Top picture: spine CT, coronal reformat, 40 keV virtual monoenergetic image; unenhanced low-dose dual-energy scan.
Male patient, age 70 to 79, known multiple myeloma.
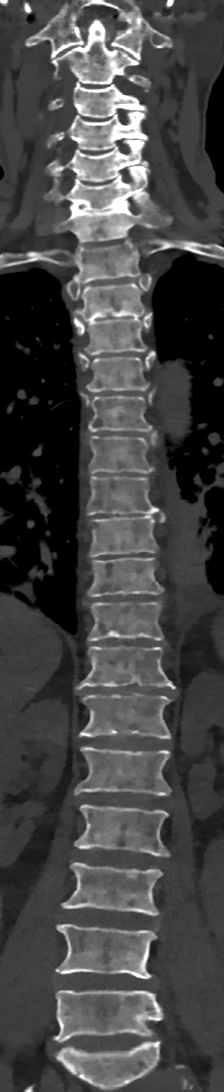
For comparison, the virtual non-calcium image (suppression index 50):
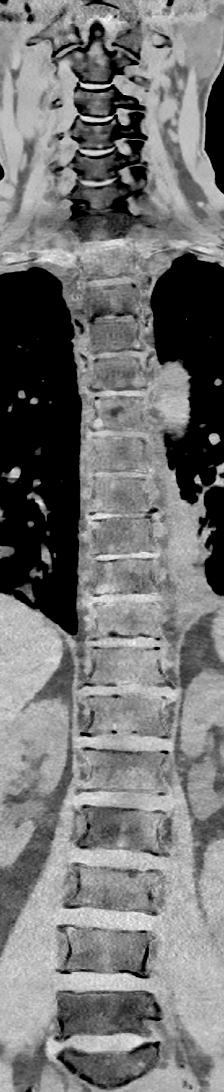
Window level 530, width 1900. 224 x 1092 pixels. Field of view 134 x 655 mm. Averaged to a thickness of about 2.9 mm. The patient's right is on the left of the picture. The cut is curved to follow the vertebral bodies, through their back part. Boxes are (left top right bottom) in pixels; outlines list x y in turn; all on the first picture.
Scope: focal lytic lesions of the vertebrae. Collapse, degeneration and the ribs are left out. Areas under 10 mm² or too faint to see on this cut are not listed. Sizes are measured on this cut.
Vertebrae in view: C1 to L5.
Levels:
C1: (25 12 172 59)
C2: (52 21 150 87)
C3: (49 83 144 117)
C4: (48 111 147 149)
C5: (46 140 146 181)
C6: (44 167 148 211)
C7: (39 192 171 242)
T1: (76 240 139 282)
T2: (81 283 144 320)
T3: (85 317 146 354)
T4: (87 358 149 392)
T5: (88 396 151 431)
T6: (88 436 152 472)
T7: (87 477 157 514)
T8: (88 517 157 556)
T9: (87 558 163 596)
T10: (88 602 162 640)
T11: (77 646 174 687)
T12: (79 694 170 738)
L1: (75 747 170 795)
L2: (75 805 169 855)
L3: (62 862 162 915)
L4: (56 924 156 978)
L5: (54 991 162 1040)
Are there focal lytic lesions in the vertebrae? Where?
| Finding | Size | Location |
|---|---|---|
| osteolytic lesion | 9 mm | (109 297 120 310) |
| osteolytic lesion | 5 mm | (134 340 139 347) |
| osteolytic lesion | 7 mm | (93 418 102 427) |
| osteolytic lesion | 6 mm | (93 501 102 506) |
| osteolytic lesion | 8 mm | (100 584 111 592) |
| osteolytic lesion | 9 mm | (106 563 112 576) |
| osteolytic lesion | 9 mm | (98 621 107 634) |
| osteolytic lesion | 6 mm | (129 724 137 728) |